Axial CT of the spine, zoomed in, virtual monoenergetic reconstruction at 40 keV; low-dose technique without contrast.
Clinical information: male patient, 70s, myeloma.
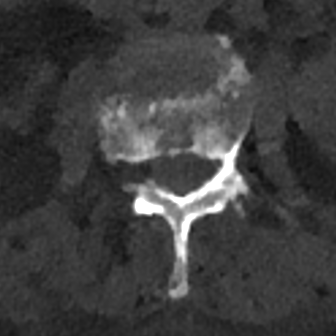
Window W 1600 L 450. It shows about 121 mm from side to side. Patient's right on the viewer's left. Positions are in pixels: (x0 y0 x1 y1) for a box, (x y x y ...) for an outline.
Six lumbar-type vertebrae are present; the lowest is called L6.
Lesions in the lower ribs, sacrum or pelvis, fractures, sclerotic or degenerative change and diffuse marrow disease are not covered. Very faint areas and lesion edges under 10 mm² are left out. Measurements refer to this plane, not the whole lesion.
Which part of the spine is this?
Lumbar spine.
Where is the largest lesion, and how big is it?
No lytic lesion is recorded on this cut.